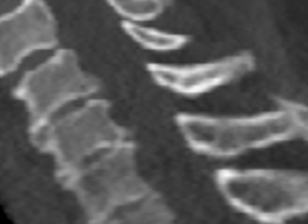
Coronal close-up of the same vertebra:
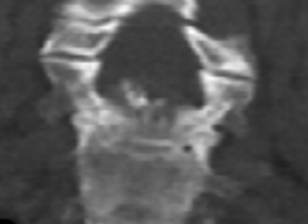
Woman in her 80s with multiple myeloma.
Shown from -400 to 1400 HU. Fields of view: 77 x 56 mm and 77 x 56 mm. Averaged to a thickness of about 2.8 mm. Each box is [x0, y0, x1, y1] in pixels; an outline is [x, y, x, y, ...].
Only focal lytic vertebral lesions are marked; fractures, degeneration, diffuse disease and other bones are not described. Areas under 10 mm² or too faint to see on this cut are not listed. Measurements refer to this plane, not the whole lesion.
Sagittal and coronal CT close-ups of one vertebra, conventional image; unenhanced low-dose dual-energy scan.
The pictures show the cervical and thoracic spine.
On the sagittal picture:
No lytic lesion is recorded on this cut.
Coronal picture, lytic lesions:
No lytic lesion was outlined on this cut.